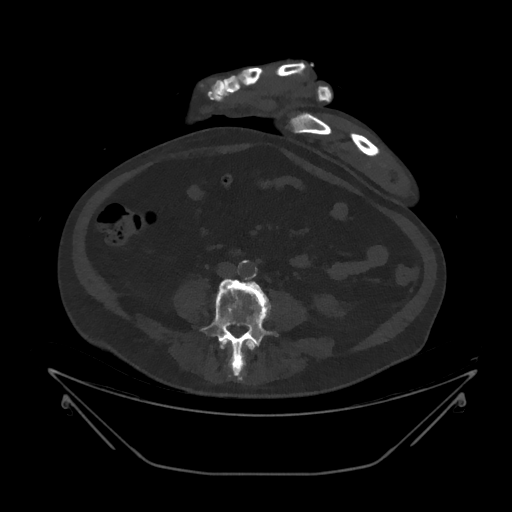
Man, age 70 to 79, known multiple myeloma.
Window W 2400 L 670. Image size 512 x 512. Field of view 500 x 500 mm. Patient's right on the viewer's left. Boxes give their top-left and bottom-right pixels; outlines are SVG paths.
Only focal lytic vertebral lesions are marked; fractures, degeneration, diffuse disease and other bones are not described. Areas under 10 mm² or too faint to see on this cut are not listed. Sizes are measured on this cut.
Transverse CT image of the body, monoenergetic 40 keV image; non-contrast, dual-layer spectral CT.
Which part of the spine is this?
The slice lies in the lumbar spine.
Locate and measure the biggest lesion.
22 x 11 mm focal lytic lesion, in 2 parts (size of the first), x1=242 y1=294 x2=253 y2=315 and x1=220 y1=295 x2=234 y2=312.